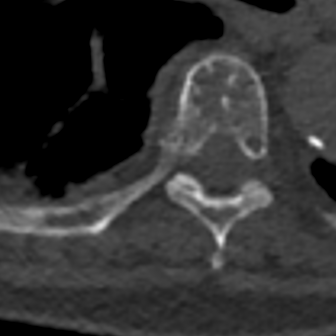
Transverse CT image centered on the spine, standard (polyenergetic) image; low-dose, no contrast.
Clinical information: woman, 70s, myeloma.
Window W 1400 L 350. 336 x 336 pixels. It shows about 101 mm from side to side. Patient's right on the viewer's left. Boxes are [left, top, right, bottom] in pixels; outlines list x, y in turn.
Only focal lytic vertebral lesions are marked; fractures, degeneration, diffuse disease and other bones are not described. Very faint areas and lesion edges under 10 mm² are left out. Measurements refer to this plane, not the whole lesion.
The slice lies in the thoracic spine.
Level: T5.
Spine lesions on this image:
| Finding | Size | Location |
|---|---|---|
| focal lytic lesion | 19 mm | outline [219, 65, 228, 71, 225, 79, 227, 88, 236, 88, 239, 79, 244, 75, 252, 84, 247, 90, 245, 100, 234, 100, 223, 94, 218, 100, 221, 118, 217, 119, 205, 116, 203, 109, 191, 99, 202, 90, 195, 78, 201, 72, 212, 74] |
| focal lytic lesion | 5 mm | [248, 136, 260, 148] |